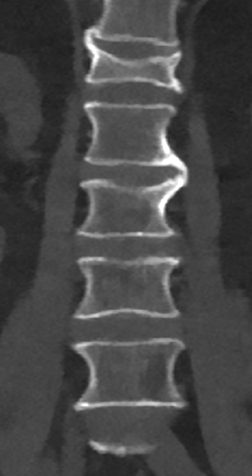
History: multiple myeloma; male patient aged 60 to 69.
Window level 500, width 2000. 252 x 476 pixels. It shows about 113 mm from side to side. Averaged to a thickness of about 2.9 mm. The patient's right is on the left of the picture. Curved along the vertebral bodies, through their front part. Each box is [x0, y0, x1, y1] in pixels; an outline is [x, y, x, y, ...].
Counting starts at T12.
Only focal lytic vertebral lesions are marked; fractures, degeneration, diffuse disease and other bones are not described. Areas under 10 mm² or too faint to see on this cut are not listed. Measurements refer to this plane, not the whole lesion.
Coronal CT reformat of the spine, monoenergetic 40 keV image; low-dose technique without contrast.
The image shows T12 to L5.
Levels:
T12: [86, 0, 179, 45]; L1: [85, 36, 181, 91]; L2: [84, 102, 186, 173]; L3: [78, 176, 186, 237]; L4: [74, 257, 177, 318]; L5: [74, 338, 184, 407]
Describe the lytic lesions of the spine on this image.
[{"label": "focal osteolytic lesion", "size": "1.2 x 0.7 cm", "location": "[124, 208, 150, 223]"}]